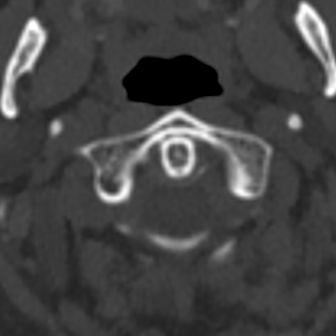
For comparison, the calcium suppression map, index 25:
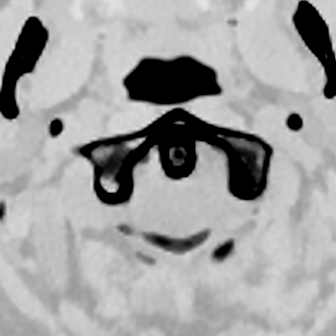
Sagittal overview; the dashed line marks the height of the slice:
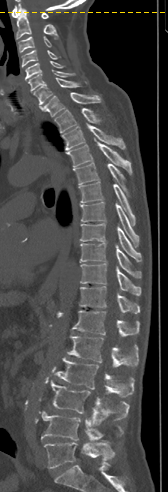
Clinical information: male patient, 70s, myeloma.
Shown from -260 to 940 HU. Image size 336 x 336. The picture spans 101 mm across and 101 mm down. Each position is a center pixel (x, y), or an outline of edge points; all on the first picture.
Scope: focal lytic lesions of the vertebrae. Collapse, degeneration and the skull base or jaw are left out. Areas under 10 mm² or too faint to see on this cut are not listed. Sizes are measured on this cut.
Top picture: axial CT slice, enlarged on the vertebra, 120 keV virtual monoenergetic image; non-contrast, dual-layer spectral CT.
The slice cuts parts of C1 and C2.
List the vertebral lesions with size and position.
No lytic lesion was outlined on this cut.